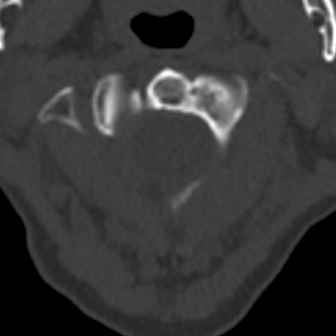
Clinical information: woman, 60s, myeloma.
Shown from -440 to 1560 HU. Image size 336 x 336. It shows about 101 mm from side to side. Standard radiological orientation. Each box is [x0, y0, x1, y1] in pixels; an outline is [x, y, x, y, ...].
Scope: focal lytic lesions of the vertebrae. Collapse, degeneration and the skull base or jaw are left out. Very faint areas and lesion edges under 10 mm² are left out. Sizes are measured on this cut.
Transverse CT image centered on the spine, conventional image; unenhanced low-dose dual-energy scan.
Levels in the slice: C1 and C2.
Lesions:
No focal lytic lesion is marked on this image.